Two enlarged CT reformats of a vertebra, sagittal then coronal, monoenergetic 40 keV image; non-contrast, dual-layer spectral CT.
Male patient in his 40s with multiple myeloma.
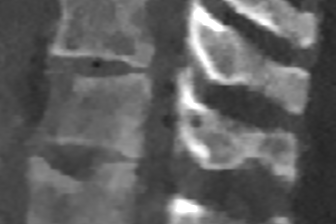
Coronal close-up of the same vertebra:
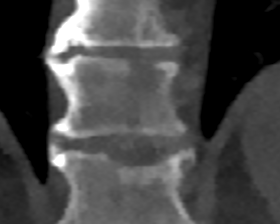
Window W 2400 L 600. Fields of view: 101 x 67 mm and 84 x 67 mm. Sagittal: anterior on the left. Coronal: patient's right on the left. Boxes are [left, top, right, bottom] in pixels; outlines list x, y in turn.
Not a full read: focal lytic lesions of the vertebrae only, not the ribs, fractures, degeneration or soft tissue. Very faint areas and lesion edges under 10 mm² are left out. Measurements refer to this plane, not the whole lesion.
The pictures show the thoracic spine.
The pictures are centered on T11. Neighbors in view: T9, T10 and T12.
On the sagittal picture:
Lytic lesion, 7 x 4 mm, at [66, 25, 82, 48].
Lytic lesion, 9 x 6 mm, at [107, 31, 134, 54].
Lytic lesion, partly visible, outline [148, 0, 160, 0, 152, 36, 140, 33, 148, 28, 145, 23].
Lytic lesion, 6 x 4 mm, at [44, 117, 59, 136].
Lytic lesion, 11 x 9 mm, at [46, 73, 75, 102].
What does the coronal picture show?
- Lytic lesion, 18 x 6 mm, at [80, 106, 139, 127].
- Lytic lesion, 12 x 9 mm, at [127, 64, 165, 93].
- Lytic lesion, 4 x 3 mm, at [180, 158, 193, 169].
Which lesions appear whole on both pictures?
Sagittal [44, 117, 59, 136] matches coronal [80, 106, 139, 127]; AP 5 mm, transverse 18 mm, craniocaudal 6 mm.
Sagittal [46, 73, 75, 102] matches coronal [127, 64, 165, 93]; AP 9 mm, transverse 12 mm, craniocaudal 9 mm.